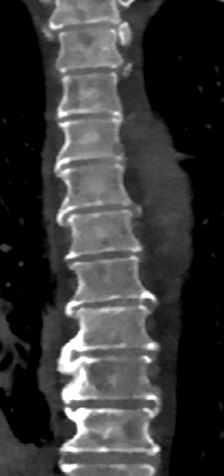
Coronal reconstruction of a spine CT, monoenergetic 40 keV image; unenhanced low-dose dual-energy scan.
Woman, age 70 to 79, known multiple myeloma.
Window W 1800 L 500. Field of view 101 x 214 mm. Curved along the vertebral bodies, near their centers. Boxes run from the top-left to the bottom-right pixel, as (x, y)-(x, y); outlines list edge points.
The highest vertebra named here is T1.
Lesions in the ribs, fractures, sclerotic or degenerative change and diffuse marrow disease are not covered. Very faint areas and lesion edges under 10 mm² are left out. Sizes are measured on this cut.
Vertebrae in view: T1 to T11.
Levels:
T1: (50, 0)-(120, 28); T2: (56, 28)-(122, 71); T3: (58, 73)-(122, 117); T4: (56, 119)-(122, 168); T5: (58, 164)-(130, 216); T6: (58, 210)-(140, 258); T7: (67, 257)-(155, 309); T8: (58, 306)-(157, 363); T9: (59, 356)-(159, 401); T10: (61, 408)-(159, 454); T11: (61, 464)-(155, 475)
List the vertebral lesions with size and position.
Focal lytic lesion, 8 x 4 mm, at (69, 81)-(78, 97).
Focal lytic lesion, 14 x 11 mm, at (89, 360)-(114, 389).
Focal lytic lesion, 11 x 4 mm, at (91, 434)-(114, 446).
Focal lytic lesion, 11 x 7 mm, at (123, 419)-(138, 442).